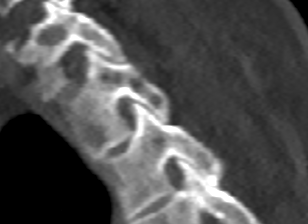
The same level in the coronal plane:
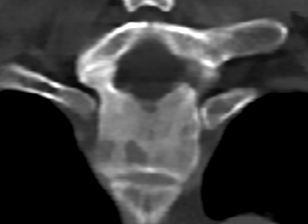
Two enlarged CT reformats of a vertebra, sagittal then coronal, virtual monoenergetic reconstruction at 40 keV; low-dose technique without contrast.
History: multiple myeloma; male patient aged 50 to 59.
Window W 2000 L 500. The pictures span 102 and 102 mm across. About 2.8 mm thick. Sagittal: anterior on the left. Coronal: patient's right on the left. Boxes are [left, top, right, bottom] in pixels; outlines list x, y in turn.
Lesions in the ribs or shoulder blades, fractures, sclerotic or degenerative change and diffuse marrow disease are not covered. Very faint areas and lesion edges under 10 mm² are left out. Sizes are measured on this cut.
Region: cervical and thoracic spine.
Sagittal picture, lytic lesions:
| Finding | Size | Location |
|---|---|---|
| lytic lesion | 5 by 4 mm | [39, 31, 53, 42] |
| lytic lesion | 7 by 5 mm | [88, 126, 104, 143] |
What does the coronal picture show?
| Finding | Size | Location |
|---|---|---|
| lytic lesion | 10 by 4 mm | outline [263, 28, 274, 30, 277, 36, 272, 41, 250, 41, 247, 34, 258, 33] |
| lytic lesion | 6 by 5 mm | [97, 142, 113, 158] |
| lytic lesion | 8 by 5 mm | [125, 141, 143, 161] |
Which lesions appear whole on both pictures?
The lesion at [88, 126, 104, 143] (sagittal) is the one at [97, 142, 113, 158] (coronal).